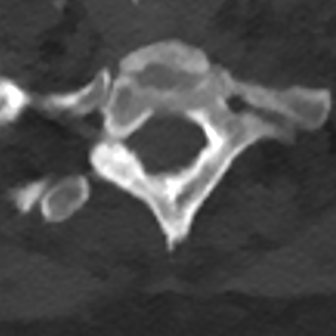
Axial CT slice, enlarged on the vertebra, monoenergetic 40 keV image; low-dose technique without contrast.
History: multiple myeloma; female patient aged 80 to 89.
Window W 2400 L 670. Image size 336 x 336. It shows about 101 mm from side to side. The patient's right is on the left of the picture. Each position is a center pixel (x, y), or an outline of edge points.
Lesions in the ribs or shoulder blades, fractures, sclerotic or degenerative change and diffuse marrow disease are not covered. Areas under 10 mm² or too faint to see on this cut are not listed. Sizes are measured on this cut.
Region: cervical and thoracic spine.
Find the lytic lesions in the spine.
No focal lytic lesion is marked on this image.